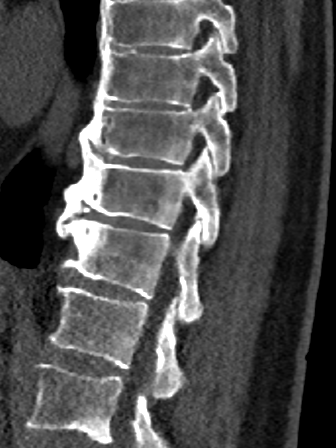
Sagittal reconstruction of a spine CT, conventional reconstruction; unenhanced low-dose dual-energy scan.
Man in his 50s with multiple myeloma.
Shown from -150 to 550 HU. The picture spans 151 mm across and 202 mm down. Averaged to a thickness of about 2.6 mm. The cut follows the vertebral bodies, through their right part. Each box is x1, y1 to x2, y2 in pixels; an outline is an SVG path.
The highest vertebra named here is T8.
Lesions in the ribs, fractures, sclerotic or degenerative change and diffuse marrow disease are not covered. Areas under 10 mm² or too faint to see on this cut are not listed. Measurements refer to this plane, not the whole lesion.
Vertebrae in view: T8 to L2.
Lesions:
19 x 15 mm osteolytic lesion, outline M122 4L140 6L146 14L142 23L144 27L143 33L130 43L120 42L113 35V19L118 5Z.
15 x 8 mm osteolytic lesion, outline M118 58H126L130 64L128 76L126 78V83L128 85L123 88H115L111 79L117 71L115 67Z.